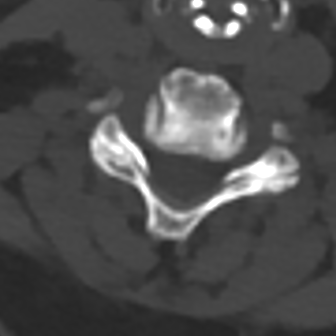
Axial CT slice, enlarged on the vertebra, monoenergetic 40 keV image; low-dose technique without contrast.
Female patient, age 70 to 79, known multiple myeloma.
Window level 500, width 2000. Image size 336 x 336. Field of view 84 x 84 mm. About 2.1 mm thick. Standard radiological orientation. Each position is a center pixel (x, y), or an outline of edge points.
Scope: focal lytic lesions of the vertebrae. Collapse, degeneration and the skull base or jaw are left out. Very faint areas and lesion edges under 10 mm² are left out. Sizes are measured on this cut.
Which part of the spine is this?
Cervical spine.
Levels in the slice: C5 and C6.
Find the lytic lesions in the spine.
No lytic lesion was outlined on this cut.